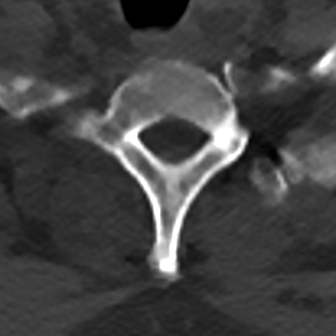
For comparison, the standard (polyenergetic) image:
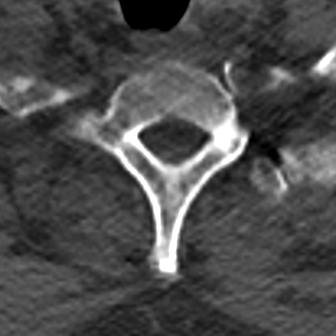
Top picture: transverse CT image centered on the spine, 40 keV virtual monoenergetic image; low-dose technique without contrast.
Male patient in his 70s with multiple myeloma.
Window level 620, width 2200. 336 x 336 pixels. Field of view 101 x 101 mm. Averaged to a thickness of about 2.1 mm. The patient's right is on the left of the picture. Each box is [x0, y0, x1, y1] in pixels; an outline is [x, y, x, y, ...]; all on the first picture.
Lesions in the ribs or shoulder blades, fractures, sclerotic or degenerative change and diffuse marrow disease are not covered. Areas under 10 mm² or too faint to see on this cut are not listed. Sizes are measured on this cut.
Thoracic spine.
The vertebra's cross-section is at [69, 63, 247, 274].
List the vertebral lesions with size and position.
No focal lytic lesion is marked on this image.